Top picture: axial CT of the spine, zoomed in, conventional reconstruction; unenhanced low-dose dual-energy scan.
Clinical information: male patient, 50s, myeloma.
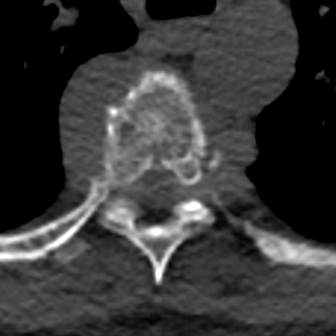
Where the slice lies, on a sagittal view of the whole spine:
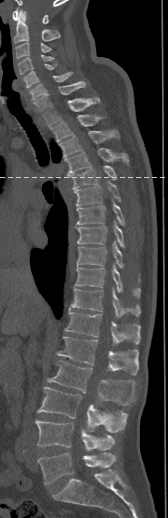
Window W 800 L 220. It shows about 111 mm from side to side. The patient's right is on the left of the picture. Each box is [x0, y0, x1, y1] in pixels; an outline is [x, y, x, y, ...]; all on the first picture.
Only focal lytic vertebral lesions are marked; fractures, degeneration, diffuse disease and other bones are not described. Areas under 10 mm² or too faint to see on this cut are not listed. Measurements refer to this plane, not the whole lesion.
Levels in the slice: T5 and T6.
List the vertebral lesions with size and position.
8 x 6 mm lytic lesion, in 2 parts (size of the first), [147, 140, 170, 162] and [178, 143, 189, 156].
In all, one lytic lesion on this image.